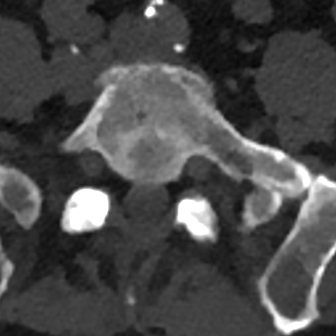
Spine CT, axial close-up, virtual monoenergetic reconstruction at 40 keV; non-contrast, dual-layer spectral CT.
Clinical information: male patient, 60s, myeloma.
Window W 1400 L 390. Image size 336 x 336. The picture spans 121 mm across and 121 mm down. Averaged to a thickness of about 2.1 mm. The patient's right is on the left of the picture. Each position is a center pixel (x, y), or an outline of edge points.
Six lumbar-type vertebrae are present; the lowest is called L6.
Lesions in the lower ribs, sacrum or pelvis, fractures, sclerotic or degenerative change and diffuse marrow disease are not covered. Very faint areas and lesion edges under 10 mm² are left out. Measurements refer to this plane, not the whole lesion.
Lumbar spine.
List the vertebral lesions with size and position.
No lytic lesion was outlined on this cut.